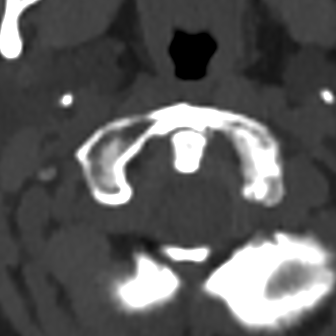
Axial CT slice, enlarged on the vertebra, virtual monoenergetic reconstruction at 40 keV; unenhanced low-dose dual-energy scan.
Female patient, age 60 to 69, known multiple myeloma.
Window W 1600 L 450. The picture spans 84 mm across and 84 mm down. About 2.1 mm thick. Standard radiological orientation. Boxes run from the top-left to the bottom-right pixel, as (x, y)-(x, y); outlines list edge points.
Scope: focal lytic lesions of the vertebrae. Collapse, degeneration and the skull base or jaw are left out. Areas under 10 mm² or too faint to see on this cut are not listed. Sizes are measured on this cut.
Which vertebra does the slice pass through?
The slice cuts parts of C1 and C2.
Vertebra: (77, 103)-(285, 260).
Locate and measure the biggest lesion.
No lytic lesion was outlined on this cut.